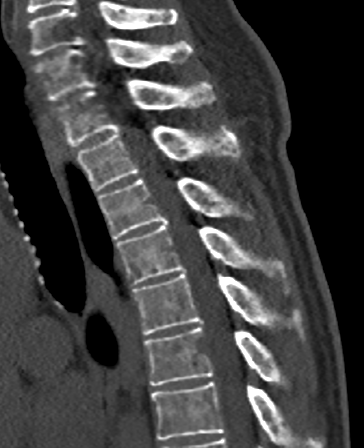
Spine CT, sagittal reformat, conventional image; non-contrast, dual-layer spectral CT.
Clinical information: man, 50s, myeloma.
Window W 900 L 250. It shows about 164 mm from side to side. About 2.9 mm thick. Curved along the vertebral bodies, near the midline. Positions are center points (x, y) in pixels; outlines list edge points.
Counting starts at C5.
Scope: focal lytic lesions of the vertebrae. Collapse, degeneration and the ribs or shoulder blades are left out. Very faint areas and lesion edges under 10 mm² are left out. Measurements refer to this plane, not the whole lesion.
Vertebrae in view: C5 to T8.
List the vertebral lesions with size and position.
- Lytic lesion, 16 mm, at center (59, 30).
- Lytic lesion, 6 mm, at center (45, 76).
- Lytic lesion, 9 mm, at center (78, 62).
- Lytic lesion, 8 mm, at center (134, 270).
- Lytic lesion, 7 mm, at center (181, 301).
- Lytic lesion, 13 mm, at center (195, 344).